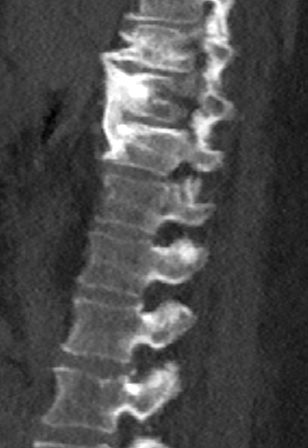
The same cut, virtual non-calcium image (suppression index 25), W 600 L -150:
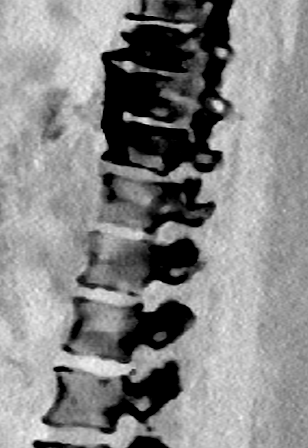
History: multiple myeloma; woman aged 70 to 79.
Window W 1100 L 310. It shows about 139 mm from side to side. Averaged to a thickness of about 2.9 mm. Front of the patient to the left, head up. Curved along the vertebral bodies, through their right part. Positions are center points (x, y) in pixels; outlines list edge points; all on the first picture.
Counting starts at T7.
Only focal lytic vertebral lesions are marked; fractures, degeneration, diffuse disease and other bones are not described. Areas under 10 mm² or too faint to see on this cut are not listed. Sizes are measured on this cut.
First image: sagittal CT reformat of the spine, virtual monoenergetic reconstruction at 80 keV; low-dose technique without contrast.
Levels shown: T7 to L3.
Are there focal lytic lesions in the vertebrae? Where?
Osteolytic lesion, 8 by 4 mm, at center (161, 111). Osteolytic lesion, 8 by 5 mm, at center (144, 201).
Summary: two osteolytic lesions.